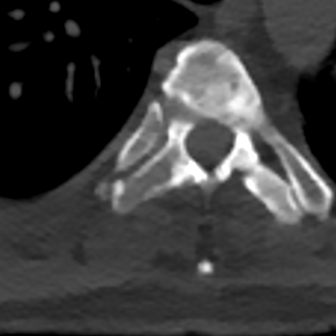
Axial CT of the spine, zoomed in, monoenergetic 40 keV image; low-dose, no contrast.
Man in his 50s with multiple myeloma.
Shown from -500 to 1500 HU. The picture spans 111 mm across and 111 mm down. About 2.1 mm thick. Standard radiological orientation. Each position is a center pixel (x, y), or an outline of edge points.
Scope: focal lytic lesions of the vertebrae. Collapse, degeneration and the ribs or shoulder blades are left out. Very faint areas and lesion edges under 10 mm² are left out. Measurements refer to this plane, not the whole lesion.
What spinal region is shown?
The slice lies in the thoracic spine.
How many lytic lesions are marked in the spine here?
One focal osteolytic lesion.
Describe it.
- Focal osteolytic lesion, 0.9 x 0.5 cm, at center (202, 60).